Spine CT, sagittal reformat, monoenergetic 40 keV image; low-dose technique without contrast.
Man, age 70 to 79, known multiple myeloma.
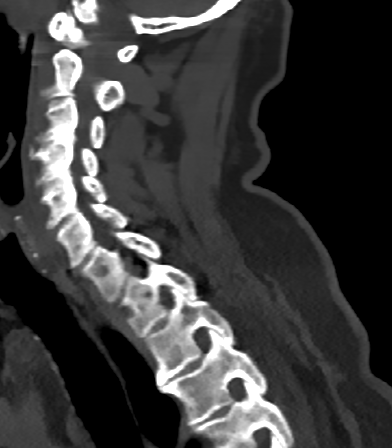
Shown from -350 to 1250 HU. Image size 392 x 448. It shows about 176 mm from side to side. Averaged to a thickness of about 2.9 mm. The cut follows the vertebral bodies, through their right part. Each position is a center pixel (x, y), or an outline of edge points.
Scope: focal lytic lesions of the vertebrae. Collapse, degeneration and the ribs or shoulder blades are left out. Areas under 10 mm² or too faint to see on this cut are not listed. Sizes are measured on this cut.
Vertebrae in view: C1 to T4.
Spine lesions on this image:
Osteolytic lesion, 0.6 x 0.5 cm, at center (100, 270).
Summary: one osteolytic lesion.